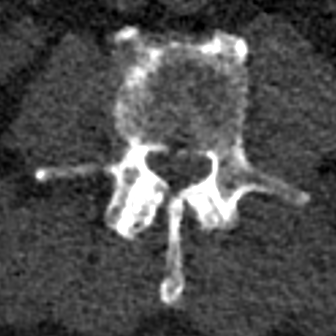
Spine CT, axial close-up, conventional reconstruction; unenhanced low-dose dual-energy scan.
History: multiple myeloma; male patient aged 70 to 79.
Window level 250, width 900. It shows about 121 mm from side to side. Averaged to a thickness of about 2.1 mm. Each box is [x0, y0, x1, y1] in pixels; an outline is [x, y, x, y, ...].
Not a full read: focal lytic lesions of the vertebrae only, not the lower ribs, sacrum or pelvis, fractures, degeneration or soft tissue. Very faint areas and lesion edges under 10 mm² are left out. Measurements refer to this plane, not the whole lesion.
Region: lumbar spine.
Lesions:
No lytic lesion is recorded on this cut.